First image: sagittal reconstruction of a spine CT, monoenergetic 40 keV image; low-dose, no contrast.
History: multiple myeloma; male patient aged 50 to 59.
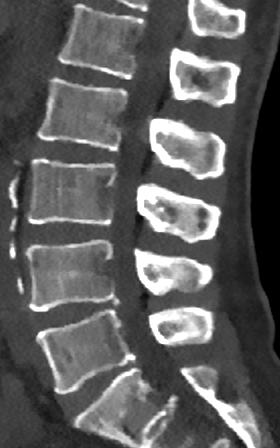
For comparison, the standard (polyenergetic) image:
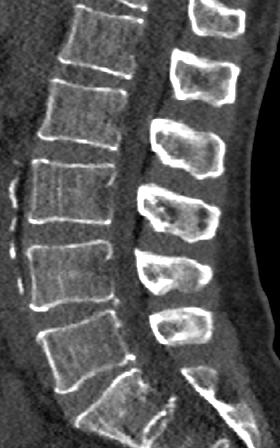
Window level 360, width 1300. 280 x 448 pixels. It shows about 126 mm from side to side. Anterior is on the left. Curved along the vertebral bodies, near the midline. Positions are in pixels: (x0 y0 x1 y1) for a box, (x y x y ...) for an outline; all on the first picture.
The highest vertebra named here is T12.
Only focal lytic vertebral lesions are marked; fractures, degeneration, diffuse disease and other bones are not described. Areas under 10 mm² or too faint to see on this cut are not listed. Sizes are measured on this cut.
The image shows T12 to L5.
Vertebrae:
T12: (116 0 244 38)
L1: (58 5 238 105)
L2: (38 79 224 178)
L3: (28 159 220 241)
L4: (26 240 211 310)
L5: (36 308 211 393)
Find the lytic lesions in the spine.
0.6 x 0.3 cm osteolytic lesion, at (81 45 87 58). Osteolytic lesion, 1.9 x 0.7 cm, outline (105 323 112 324 109 335 114 342 118 344 118 349 122 352 122 358 118 362 111 362 109 359 108 356 111 354 109 351 110 347 104 342 107 335).
Total: two osteolytic lesions. The largest measures 1.9 x 0.7 cm.